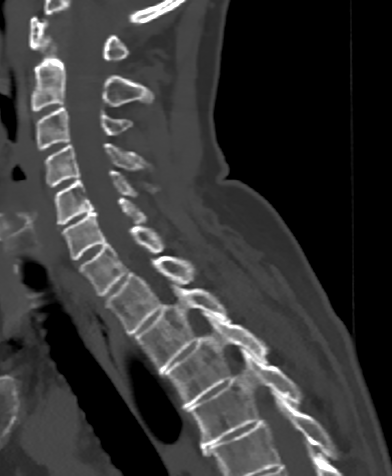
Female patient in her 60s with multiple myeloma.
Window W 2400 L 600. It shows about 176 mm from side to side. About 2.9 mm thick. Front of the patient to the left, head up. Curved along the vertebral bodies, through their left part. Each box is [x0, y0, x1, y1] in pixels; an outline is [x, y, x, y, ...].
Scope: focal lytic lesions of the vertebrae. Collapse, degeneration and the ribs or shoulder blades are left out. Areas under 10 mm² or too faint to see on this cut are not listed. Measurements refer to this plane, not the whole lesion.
Sagittal CT reformat of the spine, 40 keV virtual monoenergetic image; non-contrast, dual-layer spectral CT.
Levels shown: C1 to T6.
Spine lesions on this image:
- 7 by 5 mm focal lytic lesion, at [49, 117, 62, 129].
- 7 by 5 mm focal lytic lesion, at [72, 187, 86, 197].
- 6 by 3 mm focal lytic lesion, at [113, 301, 123, 308].
- 6 by 3 mm focal lytic lesion, in 2 parts (size of the first), [170, 321, 182, 330] and [155, 346, 166, 356].
- 9 by 3 mm focal lytic lesion, at [217, 412, 227, 428].